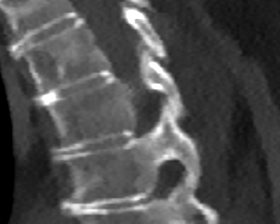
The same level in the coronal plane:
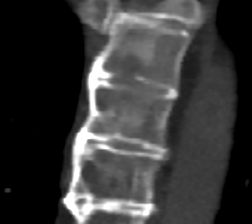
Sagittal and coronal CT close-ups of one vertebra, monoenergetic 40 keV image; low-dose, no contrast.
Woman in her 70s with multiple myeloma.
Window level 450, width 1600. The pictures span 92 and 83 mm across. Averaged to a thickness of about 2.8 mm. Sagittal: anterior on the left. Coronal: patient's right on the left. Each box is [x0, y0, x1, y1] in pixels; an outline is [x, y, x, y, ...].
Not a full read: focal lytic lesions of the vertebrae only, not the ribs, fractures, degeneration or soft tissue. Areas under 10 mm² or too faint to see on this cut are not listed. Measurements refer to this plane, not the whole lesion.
Thoracic spine.
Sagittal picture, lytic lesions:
| Finding | Size | Location |
|---|---|---|
| osteolytic lesion | 10 x 6 mm | [35, 51, 54, 78] |
| osteolytic lesion | 5 x 3 mm | [67, 116, 79, 126] |
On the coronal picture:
| Finding | Size | Location |
|---|---|---|
| osteolytic lesion | 13 x 7 mm | [104, 55, 142, 77] |
| osteolytic lesion | 14 x 6 mm | outline [88, 160, 92, 161, 100, 172, 97, 181, 108, 192, 105, 197, 97, 197, 81, 174, 84, 163] |
| osteolytic lesion | partly shown | [90, 213, 128, 223] |
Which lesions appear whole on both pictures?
The lesion at [35, 51, 54, 78] (sagittal) is the one at [104, 55, 142, 77] (coronal): 6 mm front to back, 13 mm side to side, 9 mm tall.